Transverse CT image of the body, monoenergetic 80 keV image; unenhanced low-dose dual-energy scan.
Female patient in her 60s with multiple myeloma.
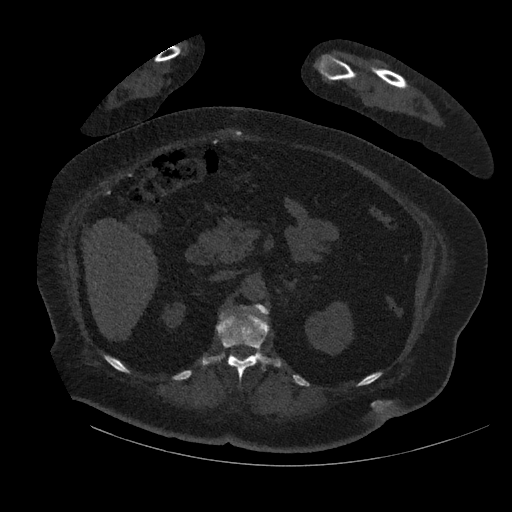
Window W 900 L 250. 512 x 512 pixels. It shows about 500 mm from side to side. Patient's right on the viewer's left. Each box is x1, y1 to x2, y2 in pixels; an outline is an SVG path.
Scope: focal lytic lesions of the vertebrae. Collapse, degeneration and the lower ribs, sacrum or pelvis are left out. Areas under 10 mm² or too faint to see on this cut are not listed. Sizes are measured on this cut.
Region: lumbar spine.
Level: L1.
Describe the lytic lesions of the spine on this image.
No focal lytic lesion is marked on this image.